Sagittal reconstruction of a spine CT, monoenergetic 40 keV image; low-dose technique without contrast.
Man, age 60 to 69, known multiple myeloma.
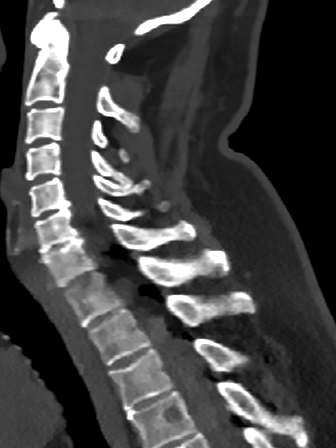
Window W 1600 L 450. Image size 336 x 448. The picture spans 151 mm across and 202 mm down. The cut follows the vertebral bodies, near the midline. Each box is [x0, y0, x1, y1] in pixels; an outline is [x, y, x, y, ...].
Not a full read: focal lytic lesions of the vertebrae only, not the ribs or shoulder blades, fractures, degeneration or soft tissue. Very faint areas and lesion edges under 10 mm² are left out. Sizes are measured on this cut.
Levels shown: C1 to T5.
Lesions:
9 x 8 mm focal osteolytic lesion, at [164, 406, 182, 422].
Summary: one focal osteolytic lesion.